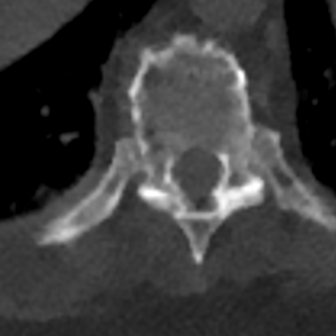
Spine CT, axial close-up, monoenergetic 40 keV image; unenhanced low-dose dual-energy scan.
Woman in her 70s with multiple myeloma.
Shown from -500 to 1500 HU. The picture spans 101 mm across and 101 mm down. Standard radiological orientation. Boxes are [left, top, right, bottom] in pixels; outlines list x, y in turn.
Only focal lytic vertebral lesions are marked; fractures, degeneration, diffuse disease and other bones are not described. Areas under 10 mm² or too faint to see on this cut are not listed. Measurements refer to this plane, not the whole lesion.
Region: thoracic spine.
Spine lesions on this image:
7 x 5 mm focal osteolytic lesion, at [142, 67, 163, 87].
Total: one focal osteolytic lesion.